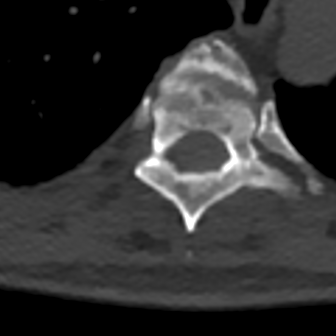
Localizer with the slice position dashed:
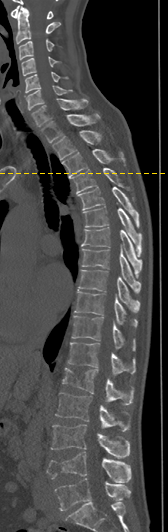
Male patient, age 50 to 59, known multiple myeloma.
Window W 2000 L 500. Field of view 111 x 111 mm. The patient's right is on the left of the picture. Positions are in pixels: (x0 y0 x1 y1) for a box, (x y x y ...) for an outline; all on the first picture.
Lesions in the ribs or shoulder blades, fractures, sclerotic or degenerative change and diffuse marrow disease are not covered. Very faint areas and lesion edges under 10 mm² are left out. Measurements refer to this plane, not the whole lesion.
Top picture: axial CT slice, enlarged on the vertebra, virtual monoenergetic reconstruction at 40 keV; unenhanced low-dose dual-energy scan.
The slice cuts parts of T3 and T4.
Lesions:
| Finding | Size | Location |
|---|---|---|
| osteolytic lesion | 6 by 4 mm | (174 92 187 111) |
| osteolytic lesion | 5 by 3 mm | (236 142 246 156) |